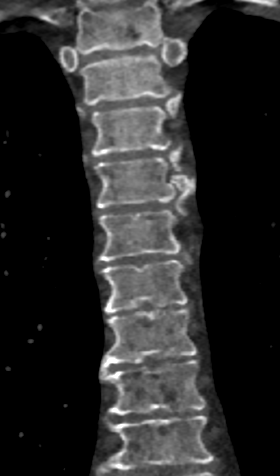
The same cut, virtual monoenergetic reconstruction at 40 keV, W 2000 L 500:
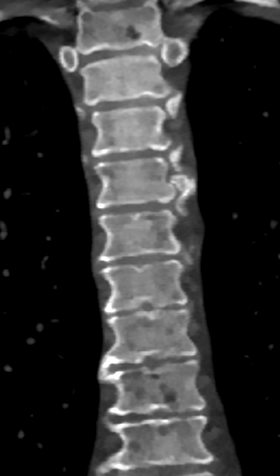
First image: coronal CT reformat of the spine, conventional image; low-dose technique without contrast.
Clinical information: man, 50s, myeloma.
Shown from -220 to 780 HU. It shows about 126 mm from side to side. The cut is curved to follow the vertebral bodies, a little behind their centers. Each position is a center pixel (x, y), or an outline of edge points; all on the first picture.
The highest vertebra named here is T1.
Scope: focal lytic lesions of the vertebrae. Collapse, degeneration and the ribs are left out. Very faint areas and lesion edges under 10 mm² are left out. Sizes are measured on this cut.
Levels shown: T1 to T9.
Recorded lesions:
- 6 mm osteolytic lesion, in 2 parts (size of the first), center (88, 31) and center (86, 17).
- 7 mm osteolytic lesion, at center (133, 32).
- 6 mm osteolytic lesion, at center (108, 172).
- 8 mm osteolytic lesion, in 2 parts (size of the first), center (161, 239) and center (153, 221).
- 8 mm osteolytic lesion, at center (132, 375).
- 4 mm osteolytic lesion, at center (139, 394).
- 10 mm osteolytic lesion, at center (167, 393).
- 6 mm osteolytic lesion, at center (134, 446).